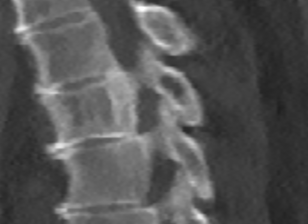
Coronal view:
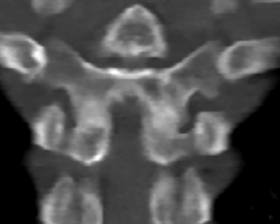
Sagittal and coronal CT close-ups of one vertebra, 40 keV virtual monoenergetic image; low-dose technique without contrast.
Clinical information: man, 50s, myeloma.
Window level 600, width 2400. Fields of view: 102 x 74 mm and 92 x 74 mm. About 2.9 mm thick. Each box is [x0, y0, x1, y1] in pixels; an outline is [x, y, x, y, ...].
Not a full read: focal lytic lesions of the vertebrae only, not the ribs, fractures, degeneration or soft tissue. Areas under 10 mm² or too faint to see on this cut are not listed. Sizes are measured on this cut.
Thoracic spine.
Centered on T5. Neighbors in view: T3, T4, T6 and T7.
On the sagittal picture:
- Lytic lesion, 8 x 4 mm, at [162, 76, 181, 94].
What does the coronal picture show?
- Lytic lesion, 4 x 3 mm, at [144, 81, 156, 91].
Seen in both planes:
The lesion at [162, 76, 181, 94] (sagittal) is the one at [144, 81, 156, 91] (coronal): 6 mm front to back, 4 mm side to side, 6 mm tall.